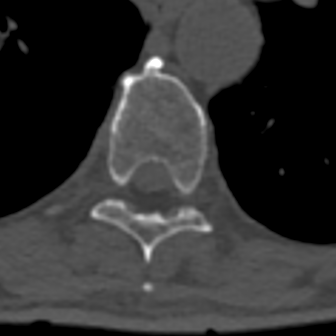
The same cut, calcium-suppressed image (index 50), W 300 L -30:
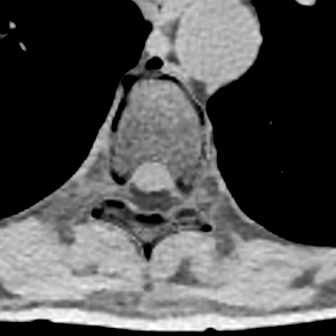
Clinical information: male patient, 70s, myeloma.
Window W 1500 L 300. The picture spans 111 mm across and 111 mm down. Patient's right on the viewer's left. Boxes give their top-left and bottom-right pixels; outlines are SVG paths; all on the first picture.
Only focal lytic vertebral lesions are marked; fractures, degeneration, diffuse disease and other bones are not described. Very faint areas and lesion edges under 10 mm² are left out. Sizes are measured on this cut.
Top picture: spine CT, axial close-up, conventional image; unenhanced low-dose dual-energy scan.
The slice lies in the thoracic spine.
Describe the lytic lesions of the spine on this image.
No lytic lesion is recorded on this cut.